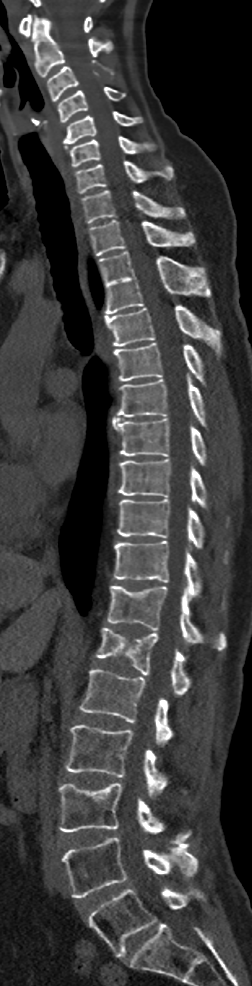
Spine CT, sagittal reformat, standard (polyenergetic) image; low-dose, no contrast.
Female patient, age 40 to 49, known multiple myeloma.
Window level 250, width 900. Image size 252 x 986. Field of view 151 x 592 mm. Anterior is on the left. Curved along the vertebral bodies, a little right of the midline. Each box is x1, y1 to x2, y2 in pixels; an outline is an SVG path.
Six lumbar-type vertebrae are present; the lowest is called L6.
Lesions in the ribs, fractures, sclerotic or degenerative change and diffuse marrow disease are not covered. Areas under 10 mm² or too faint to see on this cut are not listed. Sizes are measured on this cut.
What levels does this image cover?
Levels shown: C1 to L6.
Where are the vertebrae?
C1: x1=20 y1=15 x2=92 y2=36; C2: x1=33 y1=18 x2=113 y2=76; C3: x1=47 y1=60 x2=113 y2=101; C4: x1=59 y1=87 x2=124 y2=121; C5: x1=64 y1=112 x2=142 y2=145; C6: x1=70 y1=136 x2=153 y2=166; C7: x1=75 y1=161 x2=173 y2=192; T1: x1=81 y1=191 x2=185 y2=222; T2: x1=90 y1=221 x2=194 y2=254; T3: x1=99 y1=252 x2=204 y2=284; T4: x1=106 y1=280 x2=209 y2=313; T5: x1=106 y1=306 x2=220 y2=350; T6: x1=114 y1=343 x2=202 y2=380; T7: x1=118 y1=379 x2=204 y2=422; T8: x1=115 y1=419 x2=206 y2=462; T9: x1=119 y1=460 x2=206 y2=505; T10: x1=117 y1=500 x2=202 y2=547; T11: x1=114 y1=542 x2=201 y2=598; T12: x1=107 y1=586 x2=225 y2=649; L1: x1=96 y1=628 x2=189 y2=695; L2: x1=80 y1=670 x2=172 y2=744; L3: x1=67 y1=725 x2=165 y2=795; L4: x1=59 y1=784 x2=189 y2=844; L5: x1=62 y1=838 x2=198 y2=897; L6: x1=88 y1=889 x2=201 y2=956
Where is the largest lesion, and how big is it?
18 mm osteolytic lesion, at x1=94 y1=919 x2=117 y2=940.
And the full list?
7 mm osteolytic lesion, at x1=38 y1=42 x2=45 y2=52.
6 mm osteolytic lesion, at x1=129 y1=404 x2=136 y2=412.
7 mm osteolytic lesion, at x1=135 y1=439 x2=142 y2=450.
5 mm osteolytic lesion, at x1=160 y1=436 x2=163 y2=444.
9 mm osteolytic lesion, at x1=122 y1=603 x2=129 y2=616.
8 mm osteolytic lesion, at x1=104 y1=811 x2=111 y2=821.
5 mm osteolytic lesion, at x1=70 y1=861 x2=74 y2=869.
18 mm osteolytic lesion, at x1=94 y1=919 x2=117 y2=940.
15 mm osteolytic lesion, at x1=125 y1=895 x2=141 y2=915.